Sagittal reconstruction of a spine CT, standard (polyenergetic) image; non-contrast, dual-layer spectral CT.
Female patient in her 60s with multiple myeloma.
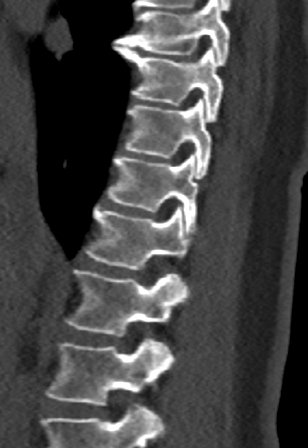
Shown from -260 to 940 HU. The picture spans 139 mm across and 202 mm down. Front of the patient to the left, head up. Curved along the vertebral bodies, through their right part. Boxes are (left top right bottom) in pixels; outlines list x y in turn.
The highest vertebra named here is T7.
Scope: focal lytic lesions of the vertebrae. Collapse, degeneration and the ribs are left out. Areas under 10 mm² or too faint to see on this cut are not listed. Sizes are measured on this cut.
Levels shown: T7 to L3.
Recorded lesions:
[{"label": "lytic lesion", "size": "4 x 3 mm", "location": "(182 43 190 51)"}]